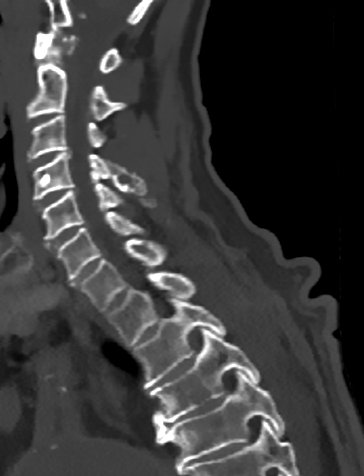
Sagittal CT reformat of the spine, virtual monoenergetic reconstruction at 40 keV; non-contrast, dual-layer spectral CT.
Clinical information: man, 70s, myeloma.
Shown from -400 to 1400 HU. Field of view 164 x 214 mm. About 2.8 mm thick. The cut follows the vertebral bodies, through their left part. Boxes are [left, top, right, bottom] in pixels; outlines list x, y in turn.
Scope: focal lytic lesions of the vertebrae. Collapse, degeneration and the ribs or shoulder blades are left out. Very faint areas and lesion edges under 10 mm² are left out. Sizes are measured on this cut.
Vertebrae in view: C1 to T5.
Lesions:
Focal lytic lesion, 7 x 6 mm, at [193, 391, 206, 403].